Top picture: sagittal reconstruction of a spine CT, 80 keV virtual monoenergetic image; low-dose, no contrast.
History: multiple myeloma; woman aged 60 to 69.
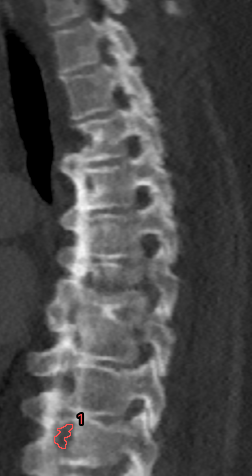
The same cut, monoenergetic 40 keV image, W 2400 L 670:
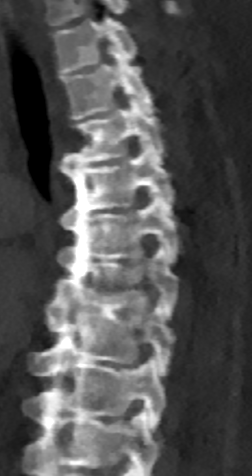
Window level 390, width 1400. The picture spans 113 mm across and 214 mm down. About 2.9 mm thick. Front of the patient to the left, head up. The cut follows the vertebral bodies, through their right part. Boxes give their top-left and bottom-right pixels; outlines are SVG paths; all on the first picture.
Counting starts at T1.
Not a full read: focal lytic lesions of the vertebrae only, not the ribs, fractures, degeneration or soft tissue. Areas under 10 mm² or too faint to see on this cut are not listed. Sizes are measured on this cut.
Vertebrae in view: T1 to T11.
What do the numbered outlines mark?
1. Osteolytic lesion, 11 by 6 mm, at x1=55 y1=425 x2=71 y2=447.